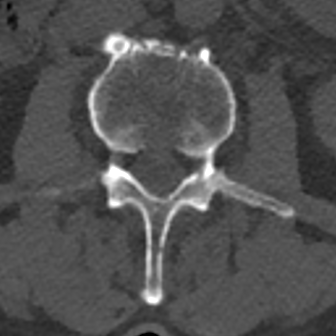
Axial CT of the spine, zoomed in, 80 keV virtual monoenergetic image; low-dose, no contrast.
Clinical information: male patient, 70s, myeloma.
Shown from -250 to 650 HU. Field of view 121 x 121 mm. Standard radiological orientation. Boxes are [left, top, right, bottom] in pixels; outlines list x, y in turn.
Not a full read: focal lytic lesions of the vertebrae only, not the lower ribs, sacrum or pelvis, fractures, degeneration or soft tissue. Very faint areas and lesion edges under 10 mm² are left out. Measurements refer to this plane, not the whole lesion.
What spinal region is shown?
Region: lumbar spine.
The vertebra's cross-section is at [88, 32, 292, 304].
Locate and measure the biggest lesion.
1.3 x 0.7 cm lytic lesion, at [144, 124, 178, 144].